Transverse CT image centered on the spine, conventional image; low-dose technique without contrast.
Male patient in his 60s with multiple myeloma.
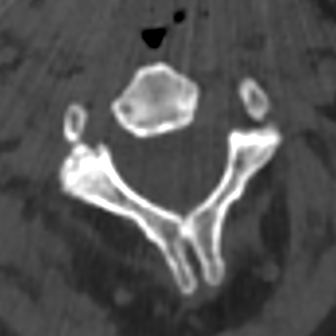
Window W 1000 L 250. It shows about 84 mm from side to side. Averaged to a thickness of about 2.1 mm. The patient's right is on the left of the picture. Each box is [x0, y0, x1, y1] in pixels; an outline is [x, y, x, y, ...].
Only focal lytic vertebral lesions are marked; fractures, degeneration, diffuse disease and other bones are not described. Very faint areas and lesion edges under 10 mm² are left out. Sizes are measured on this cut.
Level: C2.
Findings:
No lytic lesion was outlined on this cut.